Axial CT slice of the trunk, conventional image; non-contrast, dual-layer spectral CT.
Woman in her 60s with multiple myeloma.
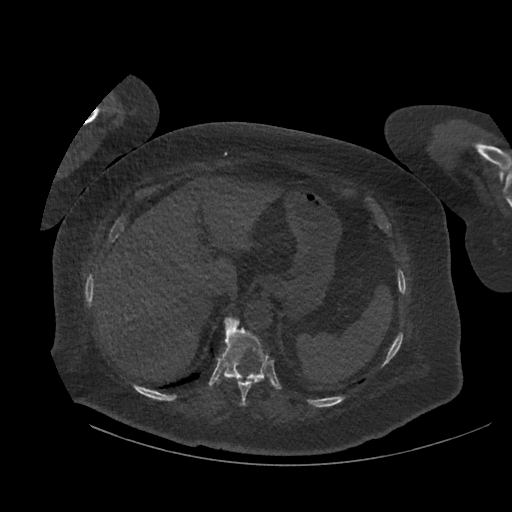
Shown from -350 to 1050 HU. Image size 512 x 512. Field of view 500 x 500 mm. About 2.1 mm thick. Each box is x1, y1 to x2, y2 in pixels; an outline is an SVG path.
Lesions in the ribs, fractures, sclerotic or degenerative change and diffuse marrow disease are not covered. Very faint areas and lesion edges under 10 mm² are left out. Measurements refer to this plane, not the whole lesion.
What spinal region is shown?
Thoracic spine.
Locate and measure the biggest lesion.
2.7 x 1.7 cm osteolytic lesion, at x1=240 y1=348 x2=261 y2=373.
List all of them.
- 0.8 x 0.4 cm osteolytic lesion, in 2 parts (size of the first), x1=226 y1=357 x2=230 y2=363 and x1=229 y1=367 x2=232 y2=370.
- 2.7 x 1.7 cm osteolytic lesion, at x1=240 y1=348 x2=261 y2=373.